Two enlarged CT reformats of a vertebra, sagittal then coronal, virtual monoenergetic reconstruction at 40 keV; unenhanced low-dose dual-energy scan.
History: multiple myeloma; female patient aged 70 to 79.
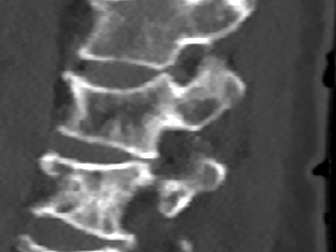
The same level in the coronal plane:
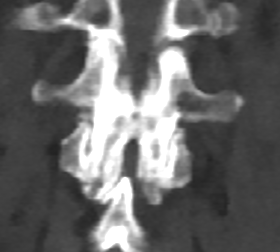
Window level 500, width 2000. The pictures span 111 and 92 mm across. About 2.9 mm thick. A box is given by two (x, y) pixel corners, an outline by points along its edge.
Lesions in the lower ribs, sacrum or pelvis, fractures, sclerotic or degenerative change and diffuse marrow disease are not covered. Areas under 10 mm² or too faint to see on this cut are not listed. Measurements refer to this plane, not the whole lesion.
The pictures show the thoracic and lumbar spine.
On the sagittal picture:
[{"label": "lytic lesion", "size": "26 x 12 mm", "location": "outline (95, 95) (100, 99) (111, 95) (112, 102) (119, 107) (132, 104) (142, 98) (157, 113) (146, 119) (141, 126) (128, 125) (123, 130) (121, 120) (118, 118) (114, 119) (110, 126) (103, 127) (97, 132) (86, 133) (80, 125) (91, 125) (89, 99)"},
{"label": "lytic lesion", "size": "8 x 5 mm", "location": "(198, 100)-(215, 119)"},
{"label": "lytic lesion", "size": "4 x 3 mm", "location": "(89, 173)-(99, 184)"}]
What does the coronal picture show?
[{"label": "lytic lesion", "size": "9 x 5 mm", "location": "(179, 94)-(205, 111)"}]
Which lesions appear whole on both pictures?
The lesion at (198, 100)-(215, 119) (sagittal) is the one at (179, 94)-(205, 111) (coronal).